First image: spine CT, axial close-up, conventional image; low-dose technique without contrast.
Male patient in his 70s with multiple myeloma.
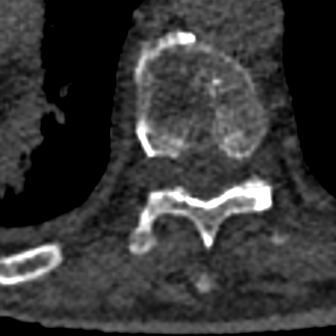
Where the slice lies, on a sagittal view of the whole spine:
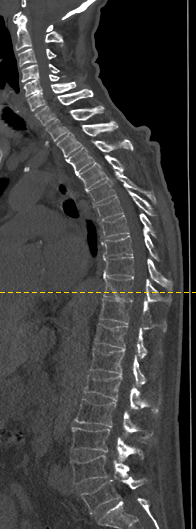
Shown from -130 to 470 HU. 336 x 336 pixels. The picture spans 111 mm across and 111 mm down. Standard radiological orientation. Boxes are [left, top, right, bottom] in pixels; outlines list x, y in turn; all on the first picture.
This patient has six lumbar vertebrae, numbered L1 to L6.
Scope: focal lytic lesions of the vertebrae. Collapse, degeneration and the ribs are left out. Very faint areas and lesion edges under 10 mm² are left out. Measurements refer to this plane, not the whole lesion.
The slice passes through T10.
The vertebra's cross-section is at [130, 32, 271, 253].
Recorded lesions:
| Finding | Size | Location |
|---|---|---|
| osteolytic lesion | 2.6 x 2.0 cm | outline [178, 48, 189, 55, 197, 55, 197, 68, 191, 83, 196, 88, 202, 86, 209, 101, 202, 111, 178, 110, 158, 123, 149, 115, 151, 98, 156, 90, 149, 68, 164, 50, 173, 52] |